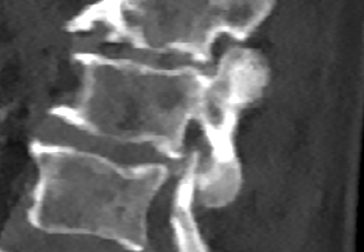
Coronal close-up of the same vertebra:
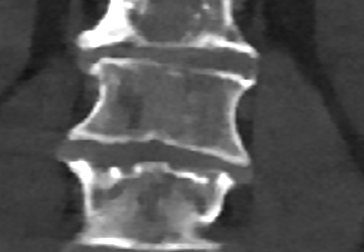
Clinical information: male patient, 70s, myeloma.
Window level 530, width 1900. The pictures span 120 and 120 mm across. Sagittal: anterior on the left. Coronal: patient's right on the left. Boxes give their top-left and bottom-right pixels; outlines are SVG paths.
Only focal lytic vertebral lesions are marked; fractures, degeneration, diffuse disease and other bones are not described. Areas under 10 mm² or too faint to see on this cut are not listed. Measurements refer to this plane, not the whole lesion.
Two enlarged CT reformats of a vertebra, sagittal then coronal, 40 keV virtual monoenergetic image; non-contrast, dual-layer spectral CT.
Lumbar spine.
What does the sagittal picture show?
8 x 5 mm focal osteolytic lesion, at x1=158 y1=10 x2=176 y2=33.
11 x 7 mm focal osteolytic lesion, at x1=117 y1=98 x2=140 y2=129.
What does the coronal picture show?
12 x 8 mm focal osteolytic lesion, at x1=117 y1=95 x2=143 y2=128.
6 x 3 mm focal osteolytic lesion, in 2 parts (size of the first), x1=108 y1=185 x2=123 y2=198 and x1=93 y1=191 x2=101 y2=206.
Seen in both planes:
The lesion at x1=117 y1=98 x2=140 y2=129 (sagittal) is the one at x1=117 y1=95 x2=143 y2=128 (coronal): 8 mm front to back, 9 mm side to side, 11 mm tall.